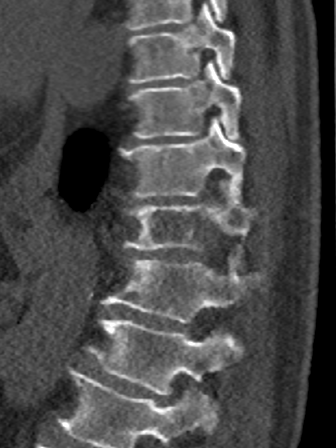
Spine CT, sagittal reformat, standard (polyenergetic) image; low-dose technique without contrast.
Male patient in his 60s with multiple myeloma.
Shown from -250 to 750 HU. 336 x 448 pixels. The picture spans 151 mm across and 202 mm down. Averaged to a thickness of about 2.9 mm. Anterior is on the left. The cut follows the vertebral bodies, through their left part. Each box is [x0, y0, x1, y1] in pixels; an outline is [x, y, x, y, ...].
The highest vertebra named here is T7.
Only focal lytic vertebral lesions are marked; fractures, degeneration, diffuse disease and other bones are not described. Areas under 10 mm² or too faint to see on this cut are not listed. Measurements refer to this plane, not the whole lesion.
Vertebrae in view: T7 to L2.
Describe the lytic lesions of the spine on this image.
- Focal osteolytic lesion, 6 x 4 mm, at [148, 44, 157, 55].
- Focal osteolytic lesion, 26 x 14 mm, at [152, 211, 205, 241].
- Focal osteolytic lesion, 6 x 3 mm, at [124, 292, 135, 299].
- Focal osteolytic lesion, 10 x 8 mm, at [163, 269, 185, 287].
- Focal osteolytic lesion, 16 x 10 mm, at [108, 403, 129, 434].